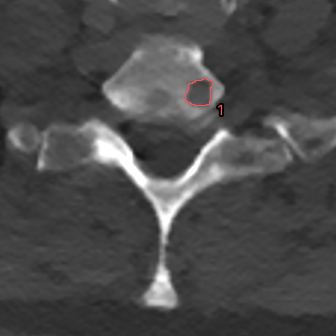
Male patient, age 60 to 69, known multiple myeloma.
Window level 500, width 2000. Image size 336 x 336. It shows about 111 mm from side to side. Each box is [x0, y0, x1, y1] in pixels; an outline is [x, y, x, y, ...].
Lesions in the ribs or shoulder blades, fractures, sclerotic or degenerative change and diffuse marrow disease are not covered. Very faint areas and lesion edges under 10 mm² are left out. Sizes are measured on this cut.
Axial CT of the spine, zoomed in, 40 keV virtual monoenergetic image; low-dose technique without contrast.
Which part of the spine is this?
Cervical and thoracic spine.
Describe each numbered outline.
1. Focal osteolytic lesion, 10 x 8 mm, at [186, 79, 211, 104].